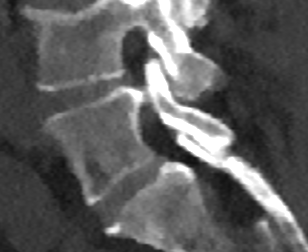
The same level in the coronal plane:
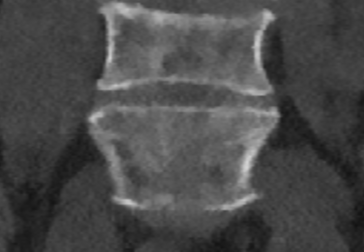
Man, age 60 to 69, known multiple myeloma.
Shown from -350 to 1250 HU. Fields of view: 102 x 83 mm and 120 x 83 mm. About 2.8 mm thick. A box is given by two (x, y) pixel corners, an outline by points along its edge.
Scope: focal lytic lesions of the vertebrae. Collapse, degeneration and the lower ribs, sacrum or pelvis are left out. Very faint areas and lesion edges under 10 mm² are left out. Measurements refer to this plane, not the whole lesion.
Spine CT, one level in sagittal and coronal reformats, monoenergetic 40 keV image; low-dose technique without contrast.
The pictures show the lumbar spine.
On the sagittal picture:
- Osteolytic lesion, 1.1 x 0.5 cm, outline (88, 150) (93, 150) (93, 159) (98, 163) (99, 170) (105, 177) (97, 180) (88, 171) (83, 161).
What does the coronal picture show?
Osteolytic lesion, 1.3 x 0.7 cm, outline (187, 46) (196, 52) (201, 60) (193, 65) (181, 65) (175, 69) (166, 70) (163, 66) (166, 58) (177, 58) (180, 55) (177, 50) (181, 48) (186, 52).
Osteolytic lesion, 0.8 x 0.5 cm, seen as 2 separate areas, of which the first was measured, outline (128, 164) (139, 166) (140, 173) (145, 177) (142, 185) (135, 185) (126, 174) and (117, 148)-(132, 161).